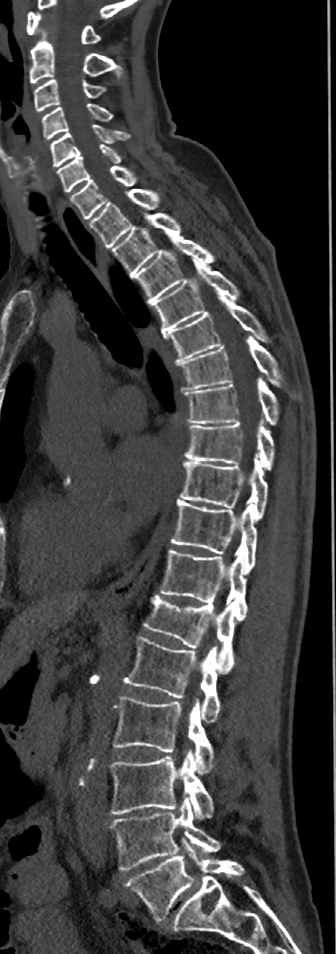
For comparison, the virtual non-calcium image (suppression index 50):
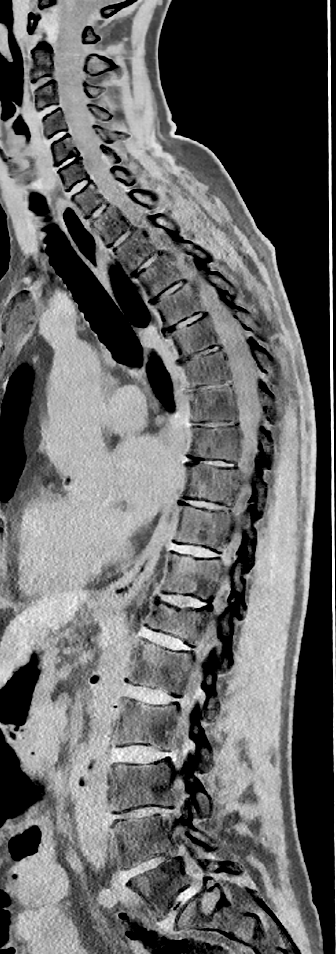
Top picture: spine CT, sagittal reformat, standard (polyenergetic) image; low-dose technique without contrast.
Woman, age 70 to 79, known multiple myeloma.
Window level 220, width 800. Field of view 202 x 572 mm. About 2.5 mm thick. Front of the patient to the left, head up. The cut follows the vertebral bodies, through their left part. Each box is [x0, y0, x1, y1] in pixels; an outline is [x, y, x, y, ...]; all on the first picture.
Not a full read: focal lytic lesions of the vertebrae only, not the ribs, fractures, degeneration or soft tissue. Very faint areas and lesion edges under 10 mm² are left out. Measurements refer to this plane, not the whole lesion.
Vertebrae in view: C1 to L5.
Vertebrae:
C1: [26, 12, 100, 44]
C2: [29, 36, 121, 82]
C3: [35, 79, 105, 110]
C4: [42, 104, 112, 138]
C5: [50, 125, 129, 166]
C6: [57, 144, 120, 192]
C7: [70, 166, 134, 218]
T1: [90, 189, 158, 246]
T2: [113, 213, 179, 275]
T3: [131, 232, 212, 301]
T4: [152, 258, 238, 329]
T5: [161, 294, 269, 359]
T6: [176, 336, 296, 395]
T7: [185, 378, 278, 424]
T8: [186, 424, 274, 469]
T9: [180, 457, 267, 519]
T10: [171, 500, 256, 571]
T11: [160, 550, 247, 619]
T12: [145, 596, 237, 673]
L1: [125, 638, 219, 721]
L2: [114, 698, 212, 773]
L3: [111, 750, 212, 818]
L4: [111, 798, 219, 869]
L5: [127, 844, 243, 920]
Spine lesions on this image:
Focal lytic lesion, 4 by 3 mm, at [65, 139, 71, 144]. 9 by 6 mm focal lytic lesion, at [125, 255, 137, 267]. 9 by 4 mm focal lytic lesion, at [135, 230, 146, 243]. Focal lytic lesion, 11 by 3 mm, at [200, 438, 205, 455]. Focal lytic lesion, 10 by 4 mm, at [200, 480, 207, 496]. 7 by 6 mm focal lytic lesion, at [212, 475, 222, 484]. 10 by 6 mm focal lytic lesion, at [201, 514, 211, 527]. Focal lytic lesion, 13 by 4 mm, at [223, 513, 229, 534]. Focal lytic lesion, 8 by 3 mm, at [131, 711, 135, 723]. 6 by 4 mm focal lytic lesion, at [150, 714, 158, 722].
In all, ten focal lytic lesions on this image. Largest: 13 by 4 mm.